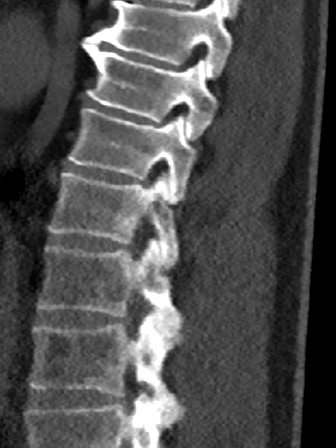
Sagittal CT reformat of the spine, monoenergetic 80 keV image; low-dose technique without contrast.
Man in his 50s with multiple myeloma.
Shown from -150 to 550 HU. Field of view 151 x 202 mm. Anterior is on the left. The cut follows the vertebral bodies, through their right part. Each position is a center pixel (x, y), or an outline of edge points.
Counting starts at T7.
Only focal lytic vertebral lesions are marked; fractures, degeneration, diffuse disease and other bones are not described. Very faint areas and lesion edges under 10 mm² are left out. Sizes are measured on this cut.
Vertebrae in view: T7 to L2.
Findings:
- 0.8 x 0.7 cm focal lytic lesion, at center (114, 292).
- 1.3 x 1.0 cm focal lytic lesion, at center (59, 346).